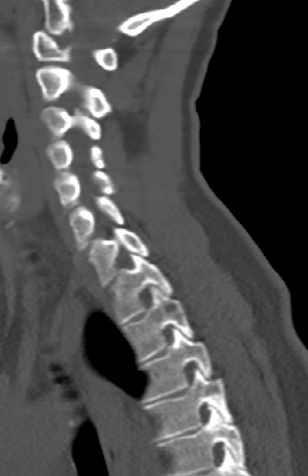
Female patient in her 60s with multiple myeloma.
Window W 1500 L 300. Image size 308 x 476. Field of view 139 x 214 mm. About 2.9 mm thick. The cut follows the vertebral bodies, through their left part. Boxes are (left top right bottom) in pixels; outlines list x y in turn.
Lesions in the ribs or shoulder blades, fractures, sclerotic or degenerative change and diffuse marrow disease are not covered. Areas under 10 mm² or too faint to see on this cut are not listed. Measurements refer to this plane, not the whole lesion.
Sagittal CT reformat of the spine, conventional image; low-dose technique without contrast.
The image shows C1 to T6.
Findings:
No lytic lesion is recorded on this cut.